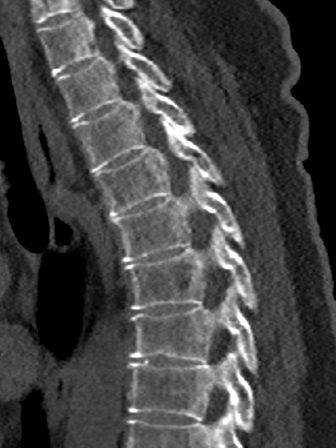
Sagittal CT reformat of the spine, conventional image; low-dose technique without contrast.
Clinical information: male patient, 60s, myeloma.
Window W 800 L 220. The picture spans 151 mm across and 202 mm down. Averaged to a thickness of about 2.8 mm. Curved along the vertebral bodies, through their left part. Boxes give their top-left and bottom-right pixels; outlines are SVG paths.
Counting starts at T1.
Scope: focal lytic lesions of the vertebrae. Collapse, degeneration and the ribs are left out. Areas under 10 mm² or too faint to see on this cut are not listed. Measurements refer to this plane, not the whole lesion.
The image shows T1 to T10.
Recorded lesions:
| Label | Size on this cut | Position |
|---|---|---|
| osteolytic lesion | 1.3 x 0.5 cm, attenuation near 70 HU | x1=106 y1=181 x2=124 y2=204 |
| osteolytic lesion | 1.2 x 0.7 cm, attenuation near 40 HU | x1=173 y1=264 x2=189 y2=289 |